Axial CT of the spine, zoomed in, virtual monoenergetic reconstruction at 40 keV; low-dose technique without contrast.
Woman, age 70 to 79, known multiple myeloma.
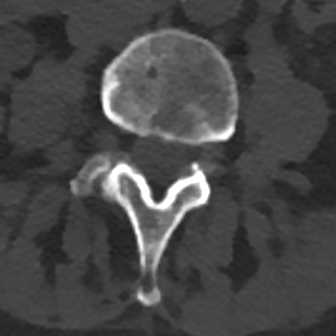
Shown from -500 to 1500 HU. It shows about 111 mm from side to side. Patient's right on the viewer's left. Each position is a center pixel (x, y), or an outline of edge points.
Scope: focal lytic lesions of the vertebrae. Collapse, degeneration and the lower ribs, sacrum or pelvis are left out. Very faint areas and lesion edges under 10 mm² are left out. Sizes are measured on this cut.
Region: lumbar spine.
The slice cuts parts of L3 and L4.
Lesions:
[{"label": "osteolytic lesion", "size": "0.6 x 0.4 cm", "location": "center (146, 282)"},
{"label": "osteolytic lesion", "size": "0.4 x 0.3 cm", "location": "center (152, 72)"},
{"label": "osteolytic lesion", "size": "1.3 x 1.0 cm", "location": "center (169, 116)"}]